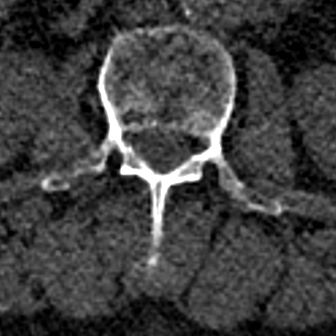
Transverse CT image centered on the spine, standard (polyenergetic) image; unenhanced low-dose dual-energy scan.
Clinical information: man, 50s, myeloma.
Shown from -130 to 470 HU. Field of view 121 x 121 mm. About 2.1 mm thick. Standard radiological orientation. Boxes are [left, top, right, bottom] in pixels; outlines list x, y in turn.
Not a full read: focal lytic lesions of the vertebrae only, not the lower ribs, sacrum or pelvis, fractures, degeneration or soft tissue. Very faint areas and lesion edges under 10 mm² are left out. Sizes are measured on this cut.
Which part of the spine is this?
Region: lumbar spine.
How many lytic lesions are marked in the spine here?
One focal osteolytic lesion.
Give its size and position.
- 8 x 5 mm focal osteolytic lesion, at [121, 109, 143, 123].